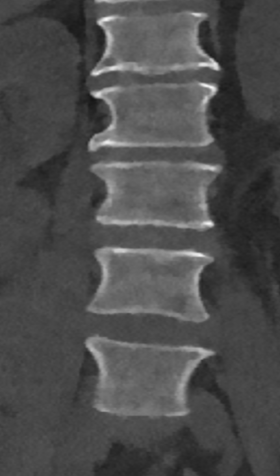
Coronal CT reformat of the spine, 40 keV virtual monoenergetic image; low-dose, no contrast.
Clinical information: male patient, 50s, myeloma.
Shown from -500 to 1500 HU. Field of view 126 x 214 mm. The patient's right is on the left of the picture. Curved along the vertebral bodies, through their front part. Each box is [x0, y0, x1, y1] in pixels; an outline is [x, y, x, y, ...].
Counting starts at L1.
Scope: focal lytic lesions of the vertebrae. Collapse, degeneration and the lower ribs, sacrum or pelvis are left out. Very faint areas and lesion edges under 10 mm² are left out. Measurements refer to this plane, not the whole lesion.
Vertebrae in view: L1 to L5.
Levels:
L1: [90, 11, 219, 74]; L2: [88, 83, 217, 149]; L3: [91, 162, 219, 227]; L4: [86, 247, 212, 321]; L5: [86, 336, 213, 415]
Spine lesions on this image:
No lytic lesion was outlined on this cut.